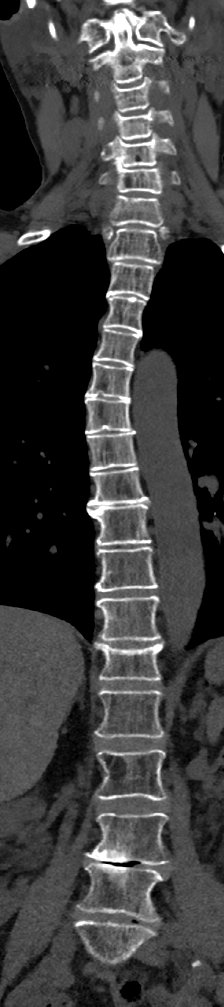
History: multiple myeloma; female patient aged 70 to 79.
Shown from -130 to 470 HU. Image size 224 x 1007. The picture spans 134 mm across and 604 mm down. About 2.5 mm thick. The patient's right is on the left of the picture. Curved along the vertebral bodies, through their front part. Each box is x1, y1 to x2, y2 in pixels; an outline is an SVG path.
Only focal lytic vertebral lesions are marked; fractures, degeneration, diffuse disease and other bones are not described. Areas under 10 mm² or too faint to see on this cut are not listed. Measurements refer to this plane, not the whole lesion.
Coronal CT reformat of the spine, virtual monoenergetic reconstruction at 80 keV; low-dose technique without contrast.
Vertebrae in view: C1 to L5.
Levels:
C1: x1=82 y1=9 x2=184 y2=50
C2: x1=89 y1=13 x2=164 y2=82
C3: x1=95 y1=77 x2=168 y2=111
C4: x1=99 y1=109 x2=173 y2=139
C5: x1=100 y1=135 x2=175 y2=166
C6: x1=99 y1=164 x2=180 y2=192
C7: x1=110 y1=196 x2=162 y2=227
T1: x1=107 y1=229 x2=162 y2=262
T2: x1=107 y1=263 x2=153 y2=298
T3: x1=104 y1=296 x2=144 y2=332
T4: x1=93 y1=330 x2=139 y2=365
T5: x1=87 y1=363 x2=132 y2=400
T6: x1=85 y1=398 x2=130 y2=432
T7: x1=88 y1=433 x2=136 y2=469
T8: x1=88 y1=469 x2=146 y2=504
T9: x1=88 y1=505 x2=150 y2=544
T10: x1=96 y1=547 x2=156 y2=591
T11: x1=96 y1=596 x2=159 y2=640
T12: x1=95 y1=643 x2=162 y2=680
L1: x1=95 y1=691 x2=163 y2=737
L2: x1=95 y1=750 x2=165 y2=800
L3: x1=88 y1=813 x2=167 y2=864
L4: x1=77 y1=864 x2=161 y2=921
L5: x1=75 y1=921 x2=154 y2=962
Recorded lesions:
- 7 mm focal lytic lesion, at x1=120 y1=57 x2=131 y2=65.
- 4 mm focal lytic lesion, at x1=135 y1=155 x2=140 y2=161.
- 9 mm focal lytic lesion, at x1=123 y1=174 x2=132 y2=187.
- 4 mm focal lytic lesion, at x1=117 y1=245 x2=121 y2=251.
- 14 mm focal lytic lesion, at x1=148 y1=236 x2=158 y2=257.
- 5 mm focal lytic lesion, in 2 parts (size of the first), x1=124 y1=268 x2=131 y2=274 and x1=135 y1=269 x2=140 y2=276.
- 9 mm focal lytic lesion, at x1=118 y1=307 x2=122 y2=321.
- 7 mm focal lytic lesion, at x1=96 y1=383 x2=106 y2=390.
- 8 mm focal lytic lesion, at x1=97 y1=404 x2=103 y2=417.
- 12 mm focal lytic lesion, at x1=104 y1=440 x2=116 y2=459.
- 15 mm focal lytic lesion, at x1=115 y1=476 x2=132 y2=497.
- 16 mm focal lytic lesion, at x1=111 y1=560 x2=124 y2=584.
- 13 mm focal lytic lesion, at x1=140 y1=602 x2=150 y2=623.
- 9 mm focal lytic lesion, at x1=133 y1=656 x2=139 y2=670.
- 5 mm focal lytic lesion, at x1=146 y1=705 x2=151 y2=711.
- 21 mm focal lytic lesion, in 2 parts (size of the first), x1=104 y1=755 x2=126 y2=787 and x1=139 y1=759 x2=145 y2=776.
- 7 mm focal lytic lesion, at x1=150 y1=774 x2=155 y2=785.
- 6 mm focal lytic lesion, at x1=101 y1=879 x2=109 y2=887.